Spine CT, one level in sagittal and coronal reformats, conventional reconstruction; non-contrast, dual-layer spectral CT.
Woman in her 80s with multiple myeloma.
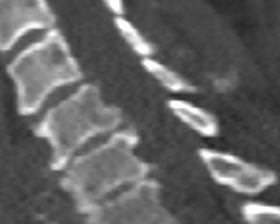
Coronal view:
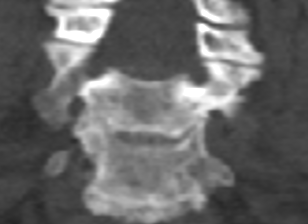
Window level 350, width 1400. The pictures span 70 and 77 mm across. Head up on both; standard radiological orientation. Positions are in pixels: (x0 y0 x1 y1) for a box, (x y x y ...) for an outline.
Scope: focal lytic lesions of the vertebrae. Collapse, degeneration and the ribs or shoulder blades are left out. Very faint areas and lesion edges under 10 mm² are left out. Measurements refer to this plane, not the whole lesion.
Region: cervical and thoracic spine.
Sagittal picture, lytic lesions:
No focal lytic lesion is marked on this image.
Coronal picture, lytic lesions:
No focal lytic lesion is marked on this image.